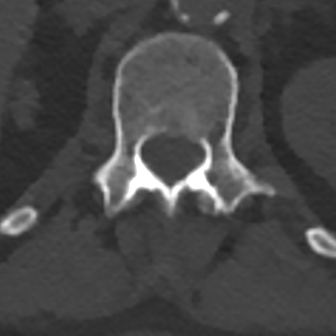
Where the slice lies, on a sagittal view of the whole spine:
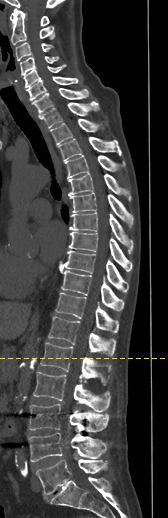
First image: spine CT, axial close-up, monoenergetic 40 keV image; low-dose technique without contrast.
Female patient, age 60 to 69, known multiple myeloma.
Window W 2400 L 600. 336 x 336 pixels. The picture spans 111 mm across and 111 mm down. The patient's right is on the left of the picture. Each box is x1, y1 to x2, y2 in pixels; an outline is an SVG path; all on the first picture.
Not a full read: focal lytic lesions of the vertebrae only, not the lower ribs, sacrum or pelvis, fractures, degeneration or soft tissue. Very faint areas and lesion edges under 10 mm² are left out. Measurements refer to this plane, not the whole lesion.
Level: L1.
Vertebra: x1=96 y1=33 x2=273 y2=213.
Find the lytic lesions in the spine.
Focal osteolytic lesion, 8 by 4 mm, at x1=209 y1=122 x2=222 y2=145.
In all, one focal osteolytic lesion on this image.